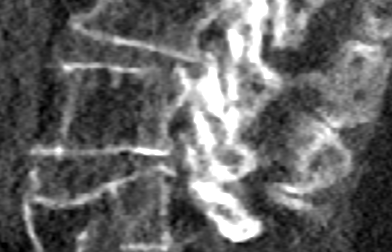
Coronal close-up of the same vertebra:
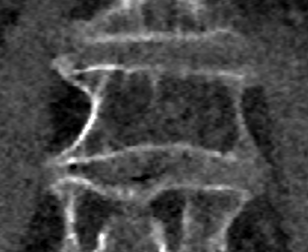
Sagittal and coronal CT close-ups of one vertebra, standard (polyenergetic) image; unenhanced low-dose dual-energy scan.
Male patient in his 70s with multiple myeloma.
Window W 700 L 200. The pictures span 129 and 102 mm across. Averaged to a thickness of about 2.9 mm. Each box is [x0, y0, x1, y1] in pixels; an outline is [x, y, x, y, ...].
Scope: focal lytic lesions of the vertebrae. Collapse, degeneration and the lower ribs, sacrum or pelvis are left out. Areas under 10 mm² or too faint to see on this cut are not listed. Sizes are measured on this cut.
Lumbar spine.
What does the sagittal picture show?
Partly shown osteolytic lesion, at [124, 0, 200, 34]; mean about 0 HU.
28 x 22 mm osteolytic lesion, outline [100, 68, 109, 73, 113, 88, 120, 85, 124, 77, 142, 87, 137, 97, 143, 104, 137, 114, 137, 134, 133, 139, 119, 138, 115, 128, 96, 139, 85, 129, 80, 134, 83, 139, 80, 142, 70, 130, 76, 117, 76, 101, 96, 86, 94, 80, 85, 80, 84, 76]; mean about -20 HU.
Partly shown osteolytic lesion, outline [100, 199, 110, 207, 110, 214, 103, 214, 97, 210, 92, 212, 89, 221, 75, 234, 75, 251, 46, 251, 43, 248, 35, 223, 39, 215, 64, 208, 82, 208, 87, 204, 95, 204]; mean about -50 HU.
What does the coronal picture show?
6 x 2 mm osteolytic lesion, at [168, 6, 176, 25].
26 x 17 mm osteolytic lesion, in 2 parts (size of the first), outline [116, 70, 122, 72, 124, 80, 131, 75, 145, 77, 152, 92, 149, 112, 139, 126, 149, 133, 146, 139, 134, 145, 125, 145, 116, 140, 114, 128, 108, 126, 100, 116, 106, 102, 106, 85] and [88, 132, 99, 150]; mean about -40 HU.
13 x 5 mm osteolytic lesion, at [213, 88, 229, 127]; mean about -70 HU.
20 x 14 mm osteolytic lesion, in 2 parts (size of the first), outline [86, 190, 92, 191, 104, 200, 119, 201, 122, 212, 121, 214, 115, 213, 107, 219, 96, 233, 96, 242, 91, 249, 87, 249, 84, 244, 80, 243, 79, 234, 74, 226, 79, 219, 76, 208, 80, 197] and [145, 190, 183, 235]; mean about -60 HU.
10 x 6 mm osteolytic lesion, at [192, 195, 211, 225].